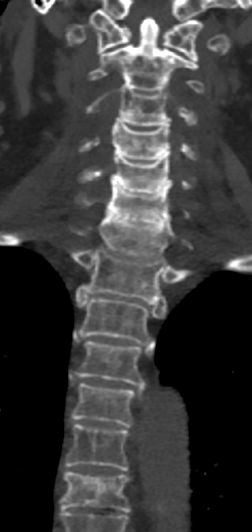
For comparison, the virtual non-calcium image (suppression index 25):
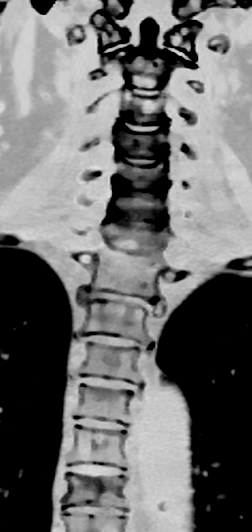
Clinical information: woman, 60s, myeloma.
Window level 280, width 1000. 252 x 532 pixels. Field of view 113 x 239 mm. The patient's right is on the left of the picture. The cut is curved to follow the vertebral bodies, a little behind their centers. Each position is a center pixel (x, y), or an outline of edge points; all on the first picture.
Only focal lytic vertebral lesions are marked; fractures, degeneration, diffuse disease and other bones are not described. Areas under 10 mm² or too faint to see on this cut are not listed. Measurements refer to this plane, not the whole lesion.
First image: coronal reconstruction of a spine CT, monoenergetic 80 keV image; low-dose, no contrast.
The image shows C1 to T7.
Spine lesions on this image:
Focal lytic lesion, 10 mm, at center (144, 81). 5 mm focal lytic lesion, at center (128, 96). 7 mm focal lytic lesion, at center (149, 106). 10 mm focal lytic lesion, at center (123, 365). Focal lytic lesion, 10 mm, at center (84, 444). 10 mm focal lytic lesion, at center (113, 496). Focal lytic lesion, partly shown, at center (109, 527).
Summary: seven focal lytic lesions.